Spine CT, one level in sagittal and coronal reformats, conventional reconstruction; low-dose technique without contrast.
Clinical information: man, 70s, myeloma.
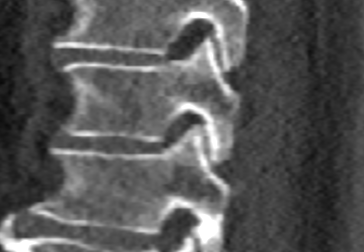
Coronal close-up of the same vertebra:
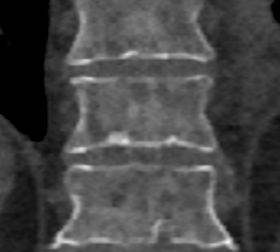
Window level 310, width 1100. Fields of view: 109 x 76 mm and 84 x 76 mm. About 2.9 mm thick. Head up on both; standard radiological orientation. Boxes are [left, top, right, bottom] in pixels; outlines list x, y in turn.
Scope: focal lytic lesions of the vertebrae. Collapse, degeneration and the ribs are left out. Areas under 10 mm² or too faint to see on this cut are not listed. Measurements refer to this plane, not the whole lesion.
Thoracic spine.
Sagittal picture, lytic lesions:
Focal lytic lesion, 5 by 3 mm, at [135, 34, 149, 45]. Focal lytic lesion, 8 by 6 mm, at [122, 100, 141, 126].
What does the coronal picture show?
Focal lytic lesion, 5 by 4 mm, at [106, 40, 120, 54]. 6 by 4 mm focal lytic lesion, at [177, 17, 189, 34]. Focal lytic lesion, 8 by 5 mm, at [88, 113, 106, 140]. Focal lytic lesion, 5 by 4 mm, at [132, 83, 146, 99].
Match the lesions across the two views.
The lesion at [135, 34, 149, 45] (sagittal) is the one at [106, 40, 120, 54] (coronal): 4 mm front to back, 4 mm side to side, 4 mm tall.
The lesion at [122, 100, 141, 126] (sagittal) is the one at [88, 113, 106, 140] (coronal): 6 mm front to back, 6 mm side to side, 8 mm tall.